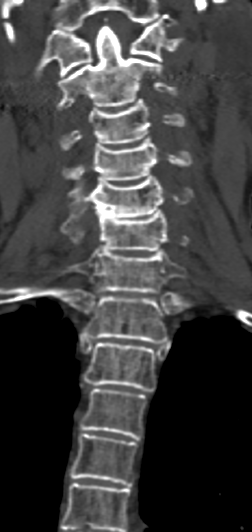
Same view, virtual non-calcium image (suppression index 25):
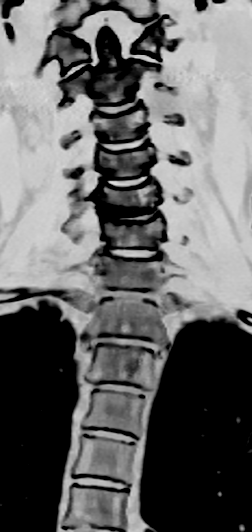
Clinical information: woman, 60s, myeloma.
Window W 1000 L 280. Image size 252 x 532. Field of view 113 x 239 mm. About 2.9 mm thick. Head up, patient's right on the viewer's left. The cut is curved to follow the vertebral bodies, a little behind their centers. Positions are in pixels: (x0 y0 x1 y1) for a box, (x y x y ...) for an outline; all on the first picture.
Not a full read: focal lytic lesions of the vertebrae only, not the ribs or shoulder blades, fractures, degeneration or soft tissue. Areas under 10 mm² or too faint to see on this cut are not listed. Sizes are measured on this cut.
Top picture: coronal CT reformat of the spine, conventional reconstruction; low-dose technique without contrast.
Levels shown: C1 to T5.
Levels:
C1: (39 15 181 75); C2: (56 26 174 109); C3: (59 99 185 148); C4: (63 138 192 180); C5: (68 175 192 218); C6: (61 205 188 250); C7: (67 246 180 292); T1: (87 296 166 342); T2: (84 343 156 391); T3: (80 388 144 437); T4: (71 435 136 484); T5: (61 484 129 531)
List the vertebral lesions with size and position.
- 7 x 4 mm focal lytic lesion, at (93 115 105 126).
- 8 x 6 mm focal lytic lesion, at (126 111 141 127).
- 10 x 5 mm focal lytic lesion, at (139 185 155 203).
- 6 x 4 mm focal lytic lesion, at (147 222 159 232).
- 8 x 4 mm focal lytic lesion, at (92 362 101 378).
- 7 x 3 mm focal lytic lesion, at (143 367 149 382).
- 15 x 6 mm focal lytic lesion, at (76 441 92 471).
- 8 x 4 mm focal lytic lesion, at (74 506 88 520).